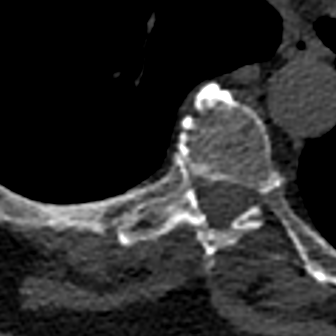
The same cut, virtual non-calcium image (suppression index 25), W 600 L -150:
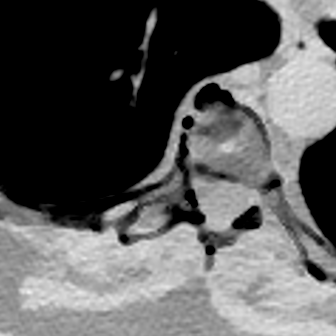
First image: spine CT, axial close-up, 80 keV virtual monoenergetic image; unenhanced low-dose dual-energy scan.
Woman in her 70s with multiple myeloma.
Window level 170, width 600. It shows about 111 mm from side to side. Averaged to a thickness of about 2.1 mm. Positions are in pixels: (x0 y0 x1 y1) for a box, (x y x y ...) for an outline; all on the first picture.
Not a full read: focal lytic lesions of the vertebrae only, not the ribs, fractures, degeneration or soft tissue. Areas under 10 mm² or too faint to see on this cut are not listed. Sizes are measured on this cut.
The slice lies in the thoracic spine.
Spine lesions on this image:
- 6 by 3 mm osteolytic lesion, at (241 121 253 136).